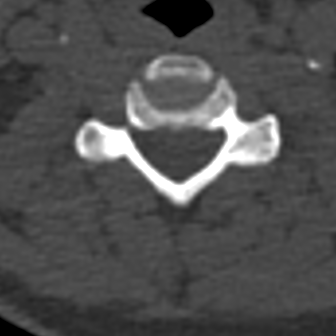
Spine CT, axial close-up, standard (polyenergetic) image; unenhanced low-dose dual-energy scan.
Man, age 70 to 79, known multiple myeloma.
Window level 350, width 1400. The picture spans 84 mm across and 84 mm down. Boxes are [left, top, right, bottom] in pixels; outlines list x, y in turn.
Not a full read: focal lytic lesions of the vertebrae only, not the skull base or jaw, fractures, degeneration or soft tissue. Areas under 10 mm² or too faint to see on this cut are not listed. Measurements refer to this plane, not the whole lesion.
Region: cervical spine.
The vertebra's cross-section is at [76, 79, 278, 203].
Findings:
No focal lytic lesion is marked on this image.